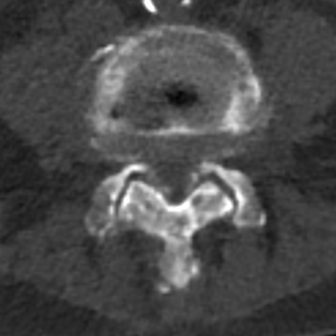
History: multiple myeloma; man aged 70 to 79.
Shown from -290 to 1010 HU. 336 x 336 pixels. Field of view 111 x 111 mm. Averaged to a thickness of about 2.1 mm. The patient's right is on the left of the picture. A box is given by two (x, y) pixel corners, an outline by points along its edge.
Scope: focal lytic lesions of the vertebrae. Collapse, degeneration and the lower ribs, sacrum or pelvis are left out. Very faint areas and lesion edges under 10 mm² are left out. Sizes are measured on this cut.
Axial CT of the spine, zoomed in, conventional reconstruction; unenhanced low-dose dual-energy scan.
The slice lies in the lumbar spine.
Recorded lesions:
No lytic lesion is recorded on this cut.